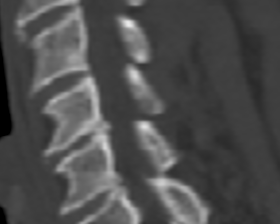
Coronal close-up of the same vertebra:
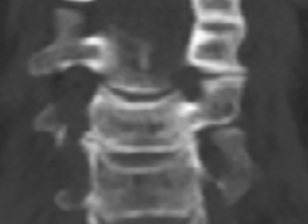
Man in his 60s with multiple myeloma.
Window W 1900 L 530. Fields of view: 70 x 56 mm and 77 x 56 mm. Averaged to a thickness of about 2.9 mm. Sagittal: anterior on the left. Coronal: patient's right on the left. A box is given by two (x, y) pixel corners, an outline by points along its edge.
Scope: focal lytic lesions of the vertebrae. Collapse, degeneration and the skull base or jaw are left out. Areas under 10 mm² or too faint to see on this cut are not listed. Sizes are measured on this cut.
Spine CT, one level in sagittal and coronal reformats, conventional reconstruction; low-dose, no contrast.
The pictures show the cervical spine.
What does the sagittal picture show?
No focal lytic lesion is marked on this image.
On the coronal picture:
No lytic lesion is recorded on this cut.